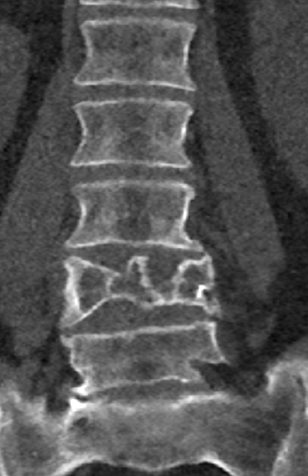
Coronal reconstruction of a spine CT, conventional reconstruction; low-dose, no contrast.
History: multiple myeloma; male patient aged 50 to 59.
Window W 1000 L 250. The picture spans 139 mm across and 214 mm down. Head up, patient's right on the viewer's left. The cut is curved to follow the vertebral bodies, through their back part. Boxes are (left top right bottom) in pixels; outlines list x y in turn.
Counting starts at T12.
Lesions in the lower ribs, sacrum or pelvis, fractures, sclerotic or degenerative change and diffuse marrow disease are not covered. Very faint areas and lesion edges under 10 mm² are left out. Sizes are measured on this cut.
Levels shown: T12 to L5.
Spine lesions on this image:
[{"label": "lytic lesion", "size": "19 x 14 mm", "location": "in 2 parts (size of the first), outline (134 267 136 267 139 272 140 285 150 294 151 300 141 299 126 290 112 289 116 285 114 281 128 278) and (80 270 102 307)"},
{"label": "lytic lesion", "size": "8 x 6 mm", "location": "(179 284 196 296)"},
{"label": "lytic lesion", "size": "10 x 5 mm", "location": "(184 269 204 280)"},
{"label": "lytic lesion", "size": "9 x 7 mm", "location": "(134 362 154 378)"}]